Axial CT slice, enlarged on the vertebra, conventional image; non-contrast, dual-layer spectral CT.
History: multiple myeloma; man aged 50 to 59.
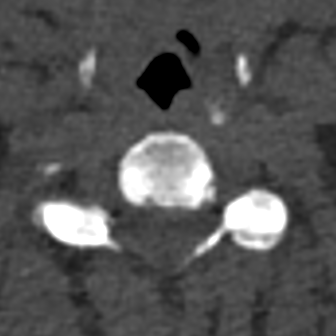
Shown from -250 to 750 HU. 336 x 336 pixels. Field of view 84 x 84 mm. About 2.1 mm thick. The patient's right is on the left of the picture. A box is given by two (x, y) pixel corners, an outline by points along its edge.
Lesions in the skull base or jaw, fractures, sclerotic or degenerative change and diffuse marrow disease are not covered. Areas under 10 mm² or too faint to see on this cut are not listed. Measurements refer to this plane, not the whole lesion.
Cervical spine.
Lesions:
No lytic lesion is recorded on this cut.